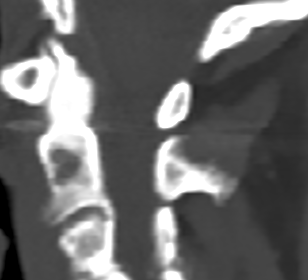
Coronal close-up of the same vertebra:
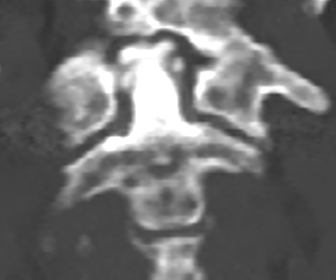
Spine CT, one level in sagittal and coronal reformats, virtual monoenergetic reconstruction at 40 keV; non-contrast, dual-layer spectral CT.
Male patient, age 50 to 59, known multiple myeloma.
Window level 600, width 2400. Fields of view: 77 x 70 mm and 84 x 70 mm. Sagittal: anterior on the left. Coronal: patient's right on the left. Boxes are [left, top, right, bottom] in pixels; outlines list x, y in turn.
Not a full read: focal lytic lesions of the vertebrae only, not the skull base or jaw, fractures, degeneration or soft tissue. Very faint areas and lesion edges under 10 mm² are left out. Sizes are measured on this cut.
Region: cervical spine.
Centered on C2. Also in view: C1 and C3.
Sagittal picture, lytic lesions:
Lytic lesion, 0.8 x 0.6 cm, outline [58, 149, 66, 150, 77, 158, 77, 168, 68, 177, 58, 175, 60, 164, 52, 157].
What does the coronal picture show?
- Lytic lesion, 2.3 x 0.8 cm, seen as 2 separate areas, of which the first was measured, outline [175, 144, 188, 152, 188, 156, 180, 168, 168, 176, 143, 176, 147, 168, 143, 164, 120, 163, 107, 171, 99, 170, 103, 158, 117, 156, 123, 151, 151, 151, 154, 164, 168, 165, 170, 157, 167, 152] and [196, 144, 227, 157].